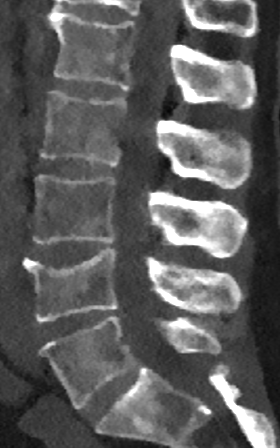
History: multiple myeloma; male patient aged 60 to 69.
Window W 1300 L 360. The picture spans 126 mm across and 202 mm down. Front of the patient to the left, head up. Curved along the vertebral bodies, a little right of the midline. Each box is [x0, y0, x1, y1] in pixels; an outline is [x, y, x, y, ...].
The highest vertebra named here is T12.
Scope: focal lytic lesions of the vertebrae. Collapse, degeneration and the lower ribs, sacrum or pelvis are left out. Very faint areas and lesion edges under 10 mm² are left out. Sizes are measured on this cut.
Spine CT, sagittal reformat, virtual monoenergetic reconstruction at 40 keV; low-dose technique without contrast.
The image shows T12 to L5.
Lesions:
[{"label": "focal lytic lesion", "size": "11 by 9 mm", "location": "[224, 5, 248, 24]"},
{"label": "focal lytic lesion", "size": "7 by 5 mm", "location": "[182, 213, 195, 225]"},
{"label": "focal lytic lesion", "size": "16 by 12 mm", "location": "[77, 272, 108, 303]"},
{"label": "focal lytic lesion", "size": "14 by 9 mm", "location": "outline [108, 338, 114, 339, 124, 355, 124, 361, 121, 365, 117, 365, 116, 357, 113, 357, 111, 360, 105, 359, 103, 356, 106, 354, 104, 352, 106, 350, 98, 348, 102, 345, 102, 341]"}]